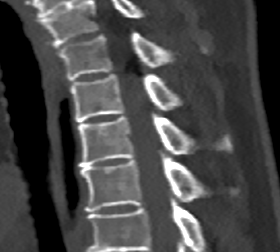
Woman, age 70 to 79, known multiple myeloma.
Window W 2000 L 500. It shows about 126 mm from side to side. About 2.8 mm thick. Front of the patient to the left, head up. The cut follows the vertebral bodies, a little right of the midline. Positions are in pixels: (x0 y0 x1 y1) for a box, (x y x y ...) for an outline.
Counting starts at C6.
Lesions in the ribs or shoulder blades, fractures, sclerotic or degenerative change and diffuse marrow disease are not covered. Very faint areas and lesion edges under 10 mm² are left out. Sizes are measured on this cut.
Sagittal CT reformat of the spine, monoenergetic 40 keV image; low-dose, no contrast.
Levels shown: C6 to T5.
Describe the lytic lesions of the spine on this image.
Focal osteolytic lesion, 5 x 3 mm, at (172 140 180 149).
Summary: one focal osteolytic lesion.